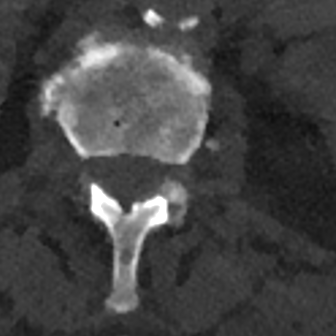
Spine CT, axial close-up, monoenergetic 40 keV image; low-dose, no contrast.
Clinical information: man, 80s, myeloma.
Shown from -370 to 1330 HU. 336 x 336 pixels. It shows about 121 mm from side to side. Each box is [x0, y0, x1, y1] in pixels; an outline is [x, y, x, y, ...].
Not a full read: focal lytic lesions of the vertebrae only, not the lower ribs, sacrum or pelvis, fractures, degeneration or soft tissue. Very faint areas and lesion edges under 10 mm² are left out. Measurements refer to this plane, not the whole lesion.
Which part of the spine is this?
Lumbar spine.
The slice cuts parts of L1 and L2.
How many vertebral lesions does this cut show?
No lytic lesion is recorded on this cut.